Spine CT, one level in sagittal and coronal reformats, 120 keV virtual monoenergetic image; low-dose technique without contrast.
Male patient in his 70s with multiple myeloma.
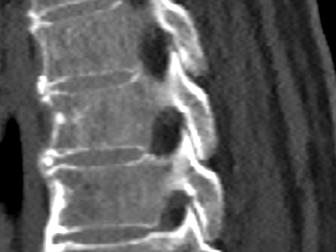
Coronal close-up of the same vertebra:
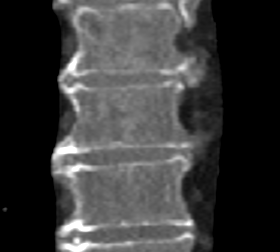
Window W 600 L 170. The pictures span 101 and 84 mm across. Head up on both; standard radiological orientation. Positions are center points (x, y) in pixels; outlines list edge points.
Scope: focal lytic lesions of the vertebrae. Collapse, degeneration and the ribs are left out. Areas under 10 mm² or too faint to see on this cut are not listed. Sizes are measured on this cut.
Thoracic spine.
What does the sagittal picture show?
No lytic lesion was outlined on this cut.
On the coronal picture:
No lytic lesion is recorded on this cut.